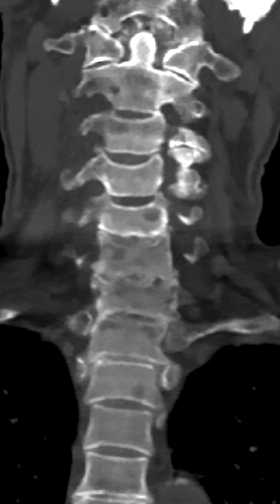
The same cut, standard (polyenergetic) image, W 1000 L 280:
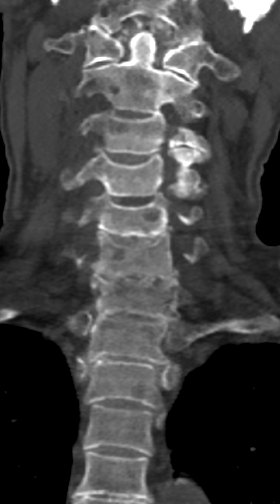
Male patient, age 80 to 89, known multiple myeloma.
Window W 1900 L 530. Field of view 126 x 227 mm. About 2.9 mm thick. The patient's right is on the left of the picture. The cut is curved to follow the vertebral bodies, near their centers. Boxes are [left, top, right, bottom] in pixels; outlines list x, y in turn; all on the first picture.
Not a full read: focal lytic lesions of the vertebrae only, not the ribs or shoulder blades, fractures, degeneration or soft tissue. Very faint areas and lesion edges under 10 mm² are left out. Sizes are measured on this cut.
Top picture: spine CT, coronal reformat, virtual monoenergetic reconstruction at 40 keV; low-dose, no contrast.
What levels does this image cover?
Levels shown: C1 to T5.
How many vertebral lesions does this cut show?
Five focal osteolytic lesions.
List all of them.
- Focal osteolytic lesion, 7 mm, at [83, 79, 98, 88].
- Focal osteolytic lesion, 5 mm, at [109, 86, 119, 93].
- Focal osteolytic lesion, 6 mm, at [144, 212, 157, 219].
- Focal osteolytic lesion, 5 mm, at [134, 385, 143, 395].
- Focal osteolytic lesion, 7 mm, at [96, 479, 110, 487].